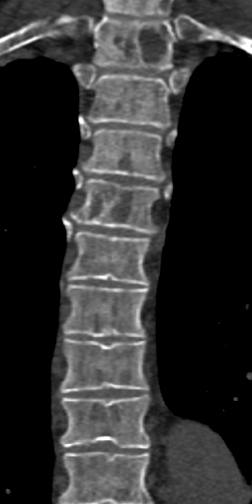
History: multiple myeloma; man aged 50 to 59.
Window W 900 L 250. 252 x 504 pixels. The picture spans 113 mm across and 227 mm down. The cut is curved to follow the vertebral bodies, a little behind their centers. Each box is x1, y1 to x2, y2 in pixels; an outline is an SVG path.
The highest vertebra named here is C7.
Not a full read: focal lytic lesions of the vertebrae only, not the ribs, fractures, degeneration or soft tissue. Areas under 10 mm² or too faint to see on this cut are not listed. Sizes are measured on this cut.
Coronal CT reformat of the spine, standard (polyenergetic) image; unenhanced low-dose dual-energy scan.
Vertebrae in view: C7 to T9.
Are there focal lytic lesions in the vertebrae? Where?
18 x 13 mm lytic lesion, at x1=138 y1=26 x2=166 y2=62. 6 x 5 mm lytic lesion, at x1=118 y1=157 x2=131 y2=169. 16 x 9 mm lytic lesion, seen as 2 separate areas, of which the first was measured, x1=111 y1=191 x2=131 y2=222 and outline M100 184H104L109 188V199L106 200L104 198L101 203L100 212L96 216L89 218L93 196L99 192Z. Lytic lesion, 6 x 3 mm, at x1=122 y1=373 x2=129 y2=384. Lytic lesion, 6 x 3 mm, at x1=120 y1=489 x2=127 y2=499.
Summary: five lytic lesions. Largest: 18 x 13 mm.